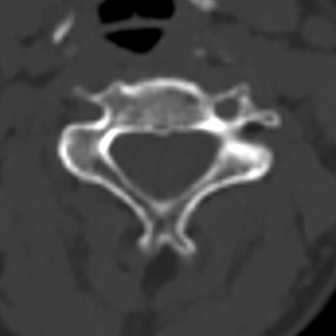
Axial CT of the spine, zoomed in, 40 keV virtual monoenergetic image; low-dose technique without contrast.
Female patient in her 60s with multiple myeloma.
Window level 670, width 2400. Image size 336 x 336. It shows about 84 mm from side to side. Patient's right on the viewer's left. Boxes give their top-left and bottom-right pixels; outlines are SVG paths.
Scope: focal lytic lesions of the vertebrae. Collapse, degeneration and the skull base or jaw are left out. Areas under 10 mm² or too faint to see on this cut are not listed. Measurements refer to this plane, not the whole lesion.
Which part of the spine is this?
The slice lies in the cervical spine.
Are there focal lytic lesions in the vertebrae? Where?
No lytic lesion is recorded on this cut.